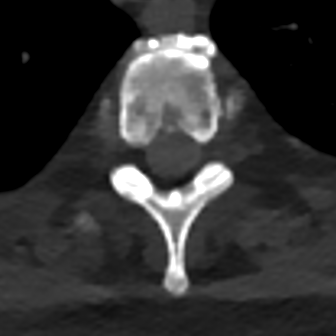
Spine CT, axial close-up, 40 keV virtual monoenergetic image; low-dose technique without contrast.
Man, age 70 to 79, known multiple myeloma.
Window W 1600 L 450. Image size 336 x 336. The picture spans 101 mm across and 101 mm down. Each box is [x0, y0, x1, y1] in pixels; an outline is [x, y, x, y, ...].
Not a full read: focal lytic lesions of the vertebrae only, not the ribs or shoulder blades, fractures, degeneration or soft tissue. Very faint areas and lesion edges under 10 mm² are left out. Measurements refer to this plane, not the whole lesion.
Thoracic spine.
Recorded lesions:
[{"label": "lytic lesion", "size": "8 mm", "location": "[162, 103, 180, 126]"},
{"label": "lytic lesion", "size": "4 mm", "location": "[201, 110, 210, 124]"}]